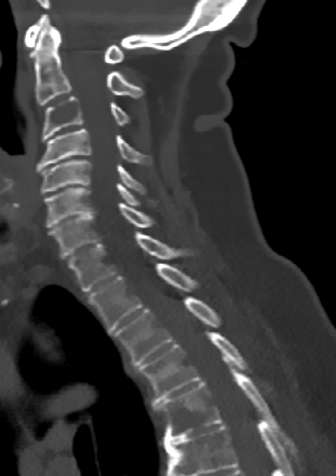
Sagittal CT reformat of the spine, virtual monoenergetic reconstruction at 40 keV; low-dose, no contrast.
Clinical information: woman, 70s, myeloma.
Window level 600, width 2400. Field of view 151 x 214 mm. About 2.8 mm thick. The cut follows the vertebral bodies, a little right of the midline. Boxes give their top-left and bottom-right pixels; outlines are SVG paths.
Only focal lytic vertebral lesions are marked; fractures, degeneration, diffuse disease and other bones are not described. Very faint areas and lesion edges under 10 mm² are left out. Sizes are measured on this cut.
Vertebrae in view: C1 to T6.
Spine lesions on this image:
14 mm focal osteolytic lesion, at x1=51 y1=102 x2=75 y2=125. 18 mm focal osteolytic lesion, at x1=168 y1=404 x2=205 y2=432.
Total: two focal osteolytic lesions. Largest: 18 mm.